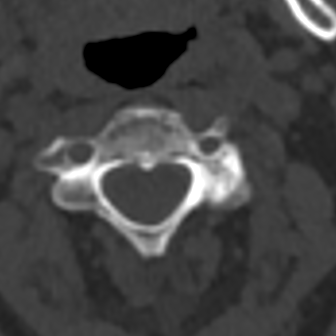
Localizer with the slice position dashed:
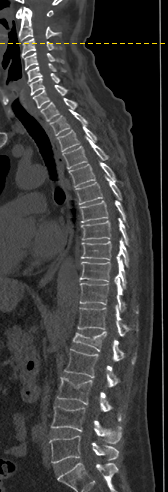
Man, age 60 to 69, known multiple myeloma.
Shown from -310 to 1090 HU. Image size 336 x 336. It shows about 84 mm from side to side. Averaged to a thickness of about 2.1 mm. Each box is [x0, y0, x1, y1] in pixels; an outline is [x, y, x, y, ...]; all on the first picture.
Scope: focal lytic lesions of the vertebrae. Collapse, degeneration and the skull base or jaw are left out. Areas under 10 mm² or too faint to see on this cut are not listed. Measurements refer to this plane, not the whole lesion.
First image: transverse CT image centered on the spine, standard (polyenergetic) image; non-contrast, dual-layer spectral CT.
Level: C3.
C3 lies at [33, 105, 247, 255].
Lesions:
No lytic lesion is recorded on this cut.